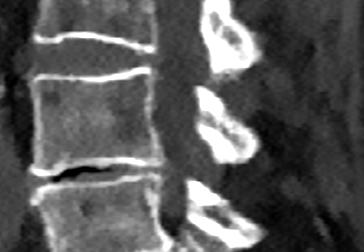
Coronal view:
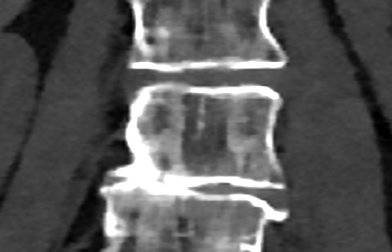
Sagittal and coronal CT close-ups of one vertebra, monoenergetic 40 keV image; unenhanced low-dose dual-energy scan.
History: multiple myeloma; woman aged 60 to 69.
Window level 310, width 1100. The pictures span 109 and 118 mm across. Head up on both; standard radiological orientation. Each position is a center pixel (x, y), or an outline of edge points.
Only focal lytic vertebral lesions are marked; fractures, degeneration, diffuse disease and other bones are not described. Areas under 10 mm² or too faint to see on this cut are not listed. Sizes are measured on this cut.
The pictures show the lumbar spine.
The pictures are centered on L3. Also in view: L2 and L4.
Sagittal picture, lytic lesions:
- Focal osteolytic lesion, 0.4 x 0.3 cm, at center (66, 25).
- Focal osteolytic lesion, 0.8 x 0.3 cm, at center (120, 28).
- Focal osteolytic lesion, 0.6 x 0.4 cm, at center (51, 98).
- Focal osteolytic lesion, 2.5 x 1.3 cm, at center (127, 115).
- Focal osteolytic lesion, 0.6 x 0.3 cm, at center (120, 194).
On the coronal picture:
- Focal osteolytic lesion, partly visible, outline (149, 0) (181, 0) (182, 4) (164, 7) (160, 5) (155, 14) (155, 29) (150, 31) (143, 25) (143, 17) (150, 11) (146, 6).
- Focal osteolytic lesion, 0.9 x 0.6 cm, at center (162, 119).
- Focal osteolytic lesion, 2.4 x 1.4 cm, outline (195, 93) (200, 96) (197, 102) (201, 114) (206, 111) (204, 107) (208, 98) (224, 102) (218, 104) (216, 109) (224, 111) (226, 115) (226, 148) (230, 153) (217, 160) (215, 169) (205, 163) (203, 169) (188, 170) (182, 161) (182, 132) (185, 128) (182, 96).
- Focal osteolytic lesion, partly visible, seen as 3 separate areas, center (183, 231), center (127, 242) and center (134, 213).
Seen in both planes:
The lesion at center (127, 115) (sagittal) is the one at center (206, 131) (coronal): 13 mm front to back, 14 mm side to side, 24 mm tall.